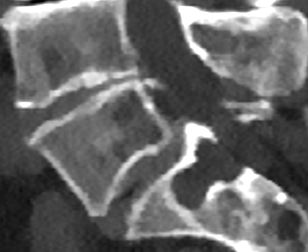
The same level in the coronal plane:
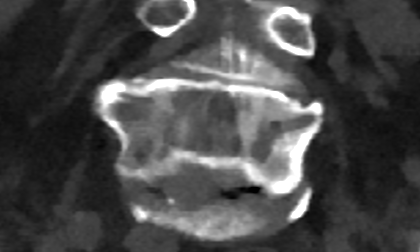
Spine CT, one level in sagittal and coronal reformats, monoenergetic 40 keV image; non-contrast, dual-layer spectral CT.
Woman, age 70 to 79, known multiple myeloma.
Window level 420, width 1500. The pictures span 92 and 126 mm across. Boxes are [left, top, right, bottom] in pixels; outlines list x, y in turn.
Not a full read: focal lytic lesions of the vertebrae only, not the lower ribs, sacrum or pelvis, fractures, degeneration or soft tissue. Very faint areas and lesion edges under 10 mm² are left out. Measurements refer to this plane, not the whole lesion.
Region: lumbar spine.
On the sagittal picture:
11 x 8 mm focal lytic lesion, at [113, 92, 142, 125].
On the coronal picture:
11 x 9 mm focal lytic lesion, at [207, 93, 236, 125].
14 x 6 mm focal lytic lesion, at [251, 121, 280, 162].
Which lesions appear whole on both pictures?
Sagittal [113, 92, 142, 125] matches coronal [207, 93, 236, 125]; AP 9 mm, transverse 9 mm, craniocaudal 10 mm.